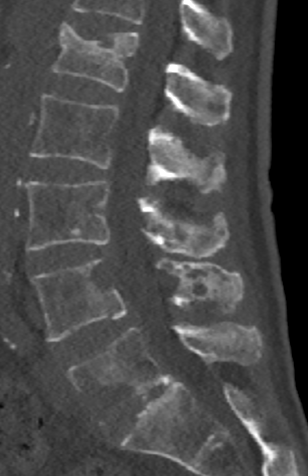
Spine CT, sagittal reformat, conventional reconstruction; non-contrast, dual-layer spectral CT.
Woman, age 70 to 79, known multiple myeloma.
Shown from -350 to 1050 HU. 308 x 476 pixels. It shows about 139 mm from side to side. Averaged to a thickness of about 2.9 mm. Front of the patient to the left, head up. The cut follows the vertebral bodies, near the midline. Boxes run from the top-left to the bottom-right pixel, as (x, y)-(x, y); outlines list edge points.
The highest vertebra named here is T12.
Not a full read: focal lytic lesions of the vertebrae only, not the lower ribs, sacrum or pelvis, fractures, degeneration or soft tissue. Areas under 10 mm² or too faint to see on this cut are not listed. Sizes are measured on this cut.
Levels shown: T12 to L5.
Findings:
- 13 x 9 mm lytic lesion, at (37, 207)-(64, 228).
- 4 x 3 mm lytic lesion, at (43, 286)-(50, 293).
- 12 x 9 mm lytic lesion, at (90, 263)-(111, 288).
- 23 x 12 mm lytic lesion, at (82, 376)-(132, 403).
- 19 x 9 mm lytic lesion, outline (131, 340) (139, 343) (141, 354) (152, 363) (154, 371) (145, 368) (135, 368) (134, 361) (128, 359) (128, 356) (120, 351) (122, 349) (121, 344) (124, 343) (124, 347) (128, 349).